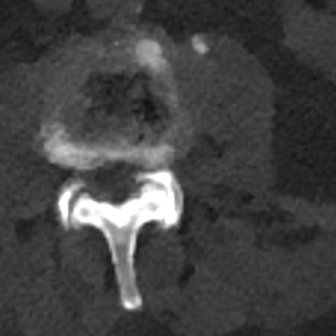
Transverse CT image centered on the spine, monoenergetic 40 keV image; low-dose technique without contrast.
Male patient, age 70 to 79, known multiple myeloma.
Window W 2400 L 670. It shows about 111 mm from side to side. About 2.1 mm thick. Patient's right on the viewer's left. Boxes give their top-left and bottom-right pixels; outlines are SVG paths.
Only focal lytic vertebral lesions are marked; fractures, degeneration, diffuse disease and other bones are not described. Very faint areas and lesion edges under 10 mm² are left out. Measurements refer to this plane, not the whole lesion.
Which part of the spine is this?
Region: lumbar spine.
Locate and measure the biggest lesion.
No lytic lesion was outlined on this cut.